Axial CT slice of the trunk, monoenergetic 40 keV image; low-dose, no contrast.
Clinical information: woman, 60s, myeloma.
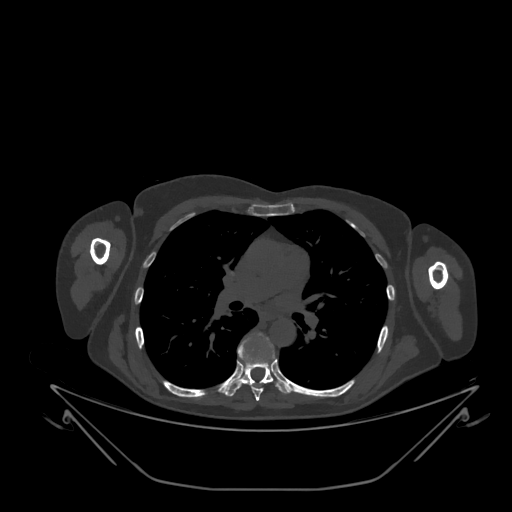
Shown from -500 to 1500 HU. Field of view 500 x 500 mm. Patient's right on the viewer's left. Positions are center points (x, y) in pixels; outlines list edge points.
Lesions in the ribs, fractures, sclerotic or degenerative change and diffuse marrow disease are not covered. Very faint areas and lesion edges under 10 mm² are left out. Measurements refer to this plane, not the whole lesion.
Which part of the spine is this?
Region: thoracic spine.
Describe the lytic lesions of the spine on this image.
No lytic lesion is recorded on this cut.